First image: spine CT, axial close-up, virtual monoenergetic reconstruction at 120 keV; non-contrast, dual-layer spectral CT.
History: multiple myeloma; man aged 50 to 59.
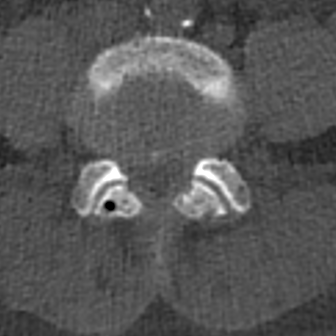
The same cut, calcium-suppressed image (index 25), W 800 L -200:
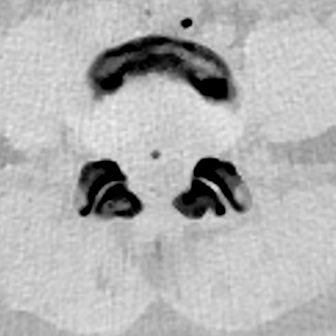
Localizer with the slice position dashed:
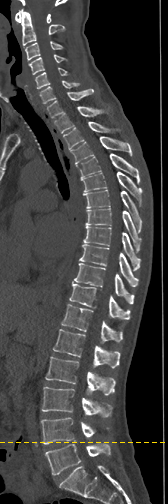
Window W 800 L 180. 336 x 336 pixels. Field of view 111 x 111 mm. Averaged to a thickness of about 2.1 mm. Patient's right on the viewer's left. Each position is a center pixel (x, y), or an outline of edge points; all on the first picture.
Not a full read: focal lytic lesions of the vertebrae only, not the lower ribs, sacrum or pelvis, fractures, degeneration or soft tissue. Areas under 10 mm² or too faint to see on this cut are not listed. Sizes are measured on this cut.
The slice cuts parts of L4 and L5.
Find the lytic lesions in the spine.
No focal lytic lesion is marked on this image.